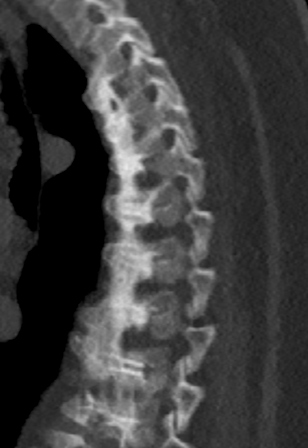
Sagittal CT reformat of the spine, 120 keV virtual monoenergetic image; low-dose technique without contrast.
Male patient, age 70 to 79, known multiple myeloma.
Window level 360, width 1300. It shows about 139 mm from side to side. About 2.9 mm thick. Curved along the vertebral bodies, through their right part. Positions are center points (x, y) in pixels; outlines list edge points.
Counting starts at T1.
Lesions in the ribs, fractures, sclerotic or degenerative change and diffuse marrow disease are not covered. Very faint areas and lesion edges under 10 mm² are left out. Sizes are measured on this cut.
Levels shown: T1 to T10.
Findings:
Lytic lesion, partly shown, at center (107, 443).
Total: one lytic lesion.